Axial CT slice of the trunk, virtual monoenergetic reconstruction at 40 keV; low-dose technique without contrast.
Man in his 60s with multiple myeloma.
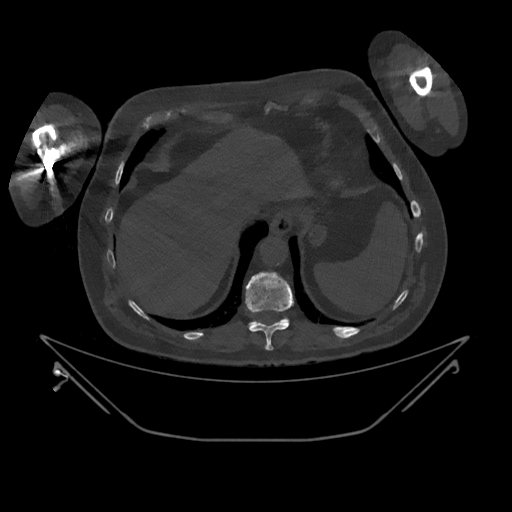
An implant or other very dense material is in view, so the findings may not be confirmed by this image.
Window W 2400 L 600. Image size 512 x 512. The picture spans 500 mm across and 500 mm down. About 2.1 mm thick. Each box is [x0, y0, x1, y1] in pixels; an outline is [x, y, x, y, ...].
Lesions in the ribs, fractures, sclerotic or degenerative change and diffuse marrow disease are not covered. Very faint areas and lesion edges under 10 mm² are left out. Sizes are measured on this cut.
Thoracic spine.
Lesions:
No lytic lesion was outlined on this cut.